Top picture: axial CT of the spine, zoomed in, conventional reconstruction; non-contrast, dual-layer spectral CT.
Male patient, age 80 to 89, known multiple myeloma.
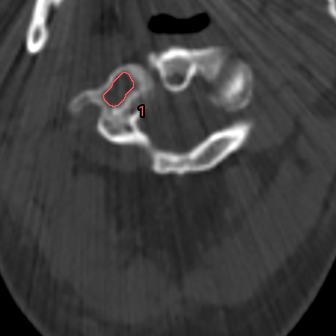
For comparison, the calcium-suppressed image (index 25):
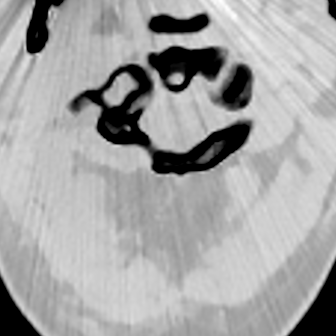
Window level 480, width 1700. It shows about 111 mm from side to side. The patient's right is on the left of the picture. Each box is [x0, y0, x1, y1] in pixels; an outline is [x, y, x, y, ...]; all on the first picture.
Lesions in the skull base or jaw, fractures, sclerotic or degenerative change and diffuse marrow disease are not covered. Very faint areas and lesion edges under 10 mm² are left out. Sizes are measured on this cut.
Levels in the slice: C1 and C2.
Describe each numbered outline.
1. 1.2 x 0.6 cm osteolytic lesion, outline [123, 73, 128, 75, 132, 86, 117, 104, 110, 104, 104, 95].